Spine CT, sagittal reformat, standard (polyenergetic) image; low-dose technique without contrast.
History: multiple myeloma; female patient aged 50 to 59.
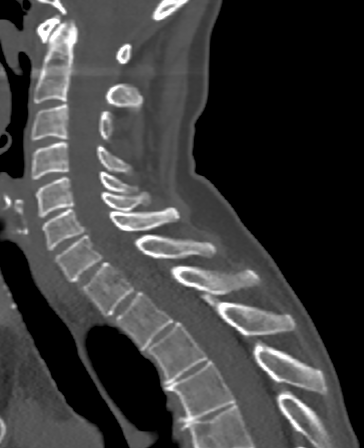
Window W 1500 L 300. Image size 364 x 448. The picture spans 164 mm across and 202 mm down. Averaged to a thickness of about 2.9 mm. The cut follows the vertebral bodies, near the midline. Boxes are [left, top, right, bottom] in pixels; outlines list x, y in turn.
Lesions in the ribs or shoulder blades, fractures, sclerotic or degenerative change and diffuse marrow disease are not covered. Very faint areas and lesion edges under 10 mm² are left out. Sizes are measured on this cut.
The image shows C1 to T5.
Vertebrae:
C1: [38, 17, 131, 62]
C2: [34, 22, 141, 108]
C3: [32, 104, 113, 140]
C4: [32, 141, 131, 177]
C5: [36, 172, 137, 216]
C6: [43, 192, 148, 249]
C7: [56, 208, 178, 281]
T1: [82, 235, 213, 315]
T2: [116, 266, 256, 348]
T3: [147, 298, 293, 383]
T4: [167, 343, 324, 421]
T5: [184, 392, 330, 447]
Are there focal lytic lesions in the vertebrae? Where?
- Focal lytic lesion, 6 x 4 mm, at [197, 425, 209, 433].